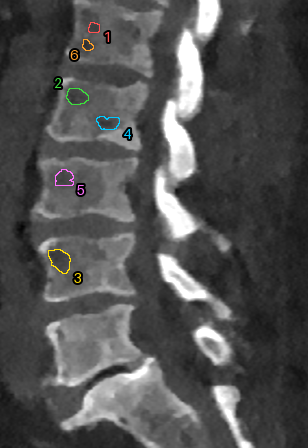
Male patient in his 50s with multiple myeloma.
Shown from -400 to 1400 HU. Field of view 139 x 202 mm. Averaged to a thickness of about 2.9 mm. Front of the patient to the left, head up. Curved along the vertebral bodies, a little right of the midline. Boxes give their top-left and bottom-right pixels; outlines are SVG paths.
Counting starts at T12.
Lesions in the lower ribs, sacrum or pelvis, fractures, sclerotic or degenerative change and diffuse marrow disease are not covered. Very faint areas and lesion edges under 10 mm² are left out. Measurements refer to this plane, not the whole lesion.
Spine CT, sagittal reformat, virtual monoenergetic reconstruction at 40 keV; unenhanced low-dose dual-energy scan.
The image shows T12 to L5.
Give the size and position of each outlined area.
1. 5 mm osteolytic lesion, at x1=89 y1=23 x2=98 y2=31.
2. 9 mm osteolytic lesion, at x1=67 y1=89 x2=87 y2=103.
3. 12 mm osteolytic lesion, at x1=49 y1=250 x2=69 y2=272.
4. 10 mm osteolytic lesion, at x1=97 y1=117 x2=118 y2=128.
5. 8 mm osteolytic lesion, at x1=56 y1=170 x2=72 y2=184.
6. 5 mm osteolytic lesion, at x1=83 y1=40 x2=92 y2=49.